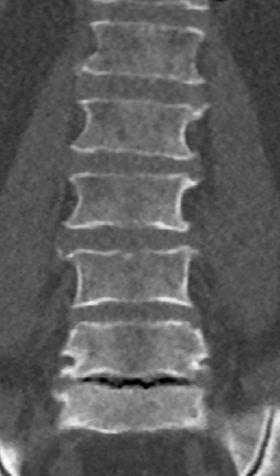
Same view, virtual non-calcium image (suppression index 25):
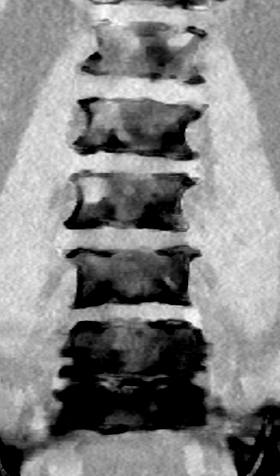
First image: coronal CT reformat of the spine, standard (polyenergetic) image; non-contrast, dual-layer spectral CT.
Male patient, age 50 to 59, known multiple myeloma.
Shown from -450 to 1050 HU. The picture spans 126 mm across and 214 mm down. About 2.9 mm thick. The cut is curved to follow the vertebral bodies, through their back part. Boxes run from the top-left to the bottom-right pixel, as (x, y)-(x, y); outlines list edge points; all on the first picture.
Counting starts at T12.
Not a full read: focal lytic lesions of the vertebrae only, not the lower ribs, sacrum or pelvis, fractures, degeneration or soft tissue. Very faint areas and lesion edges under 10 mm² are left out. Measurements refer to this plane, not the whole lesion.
The image shows T12 to L5.
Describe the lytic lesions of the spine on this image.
Focal osteolytic lesion, 11 x 5 mm, at (169, 33)-(193, 46). Focal osteolytic lesion, 5 x 2 mm, at (118, 129)-(123, 139). Focal osteolytic lesion, 13 x 12 mm, at (82, 177)-(108, 203).
Summary: three focal osteolytic lesions. Largest: 13 x 12 mm.